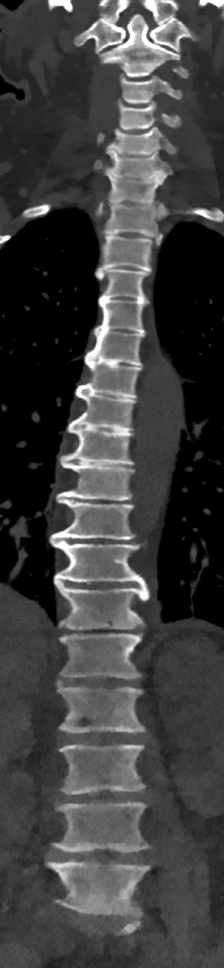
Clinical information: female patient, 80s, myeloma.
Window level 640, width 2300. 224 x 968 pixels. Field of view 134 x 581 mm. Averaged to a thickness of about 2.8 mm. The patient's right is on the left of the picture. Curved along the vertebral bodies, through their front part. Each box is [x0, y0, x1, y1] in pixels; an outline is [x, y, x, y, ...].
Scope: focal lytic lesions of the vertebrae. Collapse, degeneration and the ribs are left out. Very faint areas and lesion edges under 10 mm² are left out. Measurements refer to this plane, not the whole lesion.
Coronal reconstruction of a spine CT, virtual monoenergetic reconstruction at 40 keV; non-contrast, dual-layer spectral CT.
Vertebrae in view: C1 to L5.
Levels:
C1: [75, 16, 194, 52]; C2: [100, 13, 187, 77]; C3: [120, 76, 182, 103]; C4: [119, 102, 181, 130]; C5: [97, 127, 176, 154]; C6: [94, 149, 172, 179]; C7: [109, 177, 162, 203]; T1: [104, 205, 157, 236]; T2: [101, 235, 151, 270]; T3: [100, 269, 146, 300]; T4: [97, 300, 144, 332]; T5: [86, 331, 143, 364]; T6: [76, 357, 140, 397]; T7: [69, 394, 134, 431]; T8: [64, 428, 132, 464]; T9: [59, 463, 132, 499]; T10: [50, 499, 133, 541]; T11: [53, 541, 148, 595]; T12: [57, 583, 147, 628]; L1: [60, 633, 140, 677]; L2: [58, 687, 143, 732]; L3: [60, 746, 145, 792]; L4: [55, 803, 149, 851]; L5: [48, 862, 148, 914]
Lesions:
9 by 6 mm focal lytic lesion, at [78, 717, 91, 726].
Total: one focal lytic lesion.